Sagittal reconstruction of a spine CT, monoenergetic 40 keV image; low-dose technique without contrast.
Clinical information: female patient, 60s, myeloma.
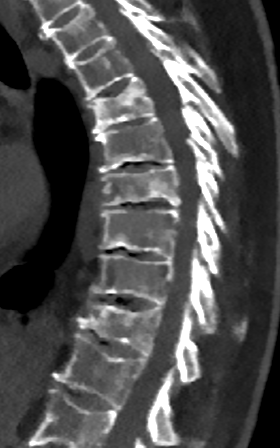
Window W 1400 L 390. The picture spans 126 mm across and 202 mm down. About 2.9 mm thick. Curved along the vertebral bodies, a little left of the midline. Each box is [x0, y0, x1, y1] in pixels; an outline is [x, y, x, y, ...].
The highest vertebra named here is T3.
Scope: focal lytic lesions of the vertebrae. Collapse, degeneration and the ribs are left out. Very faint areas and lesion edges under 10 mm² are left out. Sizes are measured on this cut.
Levels shown: T3 to L1.
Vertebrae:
T3: [30, 0, 81, 28]
T4: [44, 0, 162, 61]
T5: [68, 13, 218, 99]
T6: [90, 57, 237, 154]
T7: [96, 107, 220, 173]
T8: [104, 150, 224, 229]
T9: [102, 207, 220, 272]
T10: [91, 254, 243, 332]
T11: [78, 304, 199, 382]
T12: [53, 334, 202, 447]
L1: [29, 390, 143, 447]
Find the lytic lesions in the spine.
[{"label": "focal lytic lesion", "size": "partly visible", "location": "[38, 0, 57, 18]"},
{"label": "focal lytic lesion", "size": "11 x 6 mm", "location": "[57, 32, 77, 51]"},
{"label": "focal lytic lesion", "size": "8 x 5 mm", "location": "[80, 66, 96, 77]"},
{"label": "focal lytic lesion", "size": "5 x 3 mm", "location": "[115, 41, 122, 49]"},
{"label": "focal lytic lesion", "size": "6 x 4 mm", "location": "[112, 179, 120, 192]"},
{"label": "focal lytic lesion", "size": "6 x 3 mm", "location": "[134, 239, 146, 246]"},
{"label": "focal lytic lesion", "size": "9 x 4 mm", "location": "[107, 266, 115, 286]"},
{"label": "focal lytic lesion", "size": "5 x 3 mm", "location": "[159, 266, 167, 276]"}]